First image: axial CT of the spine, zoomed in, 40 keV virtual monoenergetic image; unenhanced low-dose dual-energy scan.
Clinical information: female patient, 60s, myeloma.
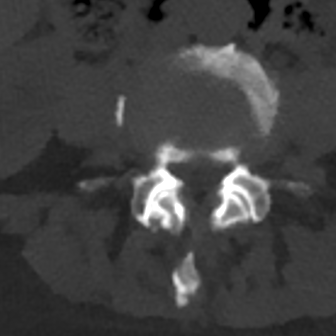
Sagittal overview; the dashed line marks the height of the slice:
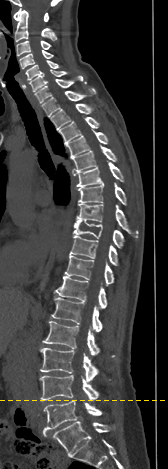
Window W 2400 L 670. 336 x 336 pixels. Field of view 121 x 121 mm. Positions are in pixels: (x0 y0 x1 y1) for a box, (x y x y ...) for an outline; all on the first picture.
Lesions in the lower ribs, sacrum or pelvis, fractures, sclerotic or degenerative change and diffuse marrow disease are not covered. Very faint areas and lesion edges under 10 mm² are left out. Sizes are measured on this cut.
Levels in the slice: L4 and L5.
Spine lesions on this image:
No focal lytic lesion is marked on this image.